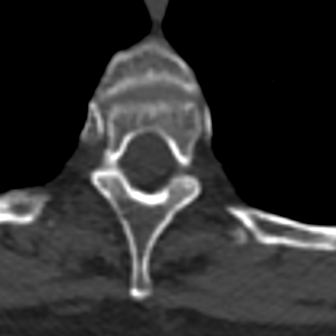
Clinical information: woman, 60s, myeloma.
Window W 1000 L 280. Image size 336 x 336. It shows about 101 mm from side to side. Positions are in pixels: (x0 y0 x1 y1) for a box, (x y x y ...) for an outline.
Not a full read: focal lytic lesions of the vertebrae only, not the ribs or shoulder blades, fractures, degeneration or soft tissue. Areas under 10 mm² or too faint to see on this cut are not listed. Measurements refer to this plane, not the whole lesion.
Axial CT slice, enlarged on the vertebra, conventional reconstruction; low-dose technique without contrast.
Thoracic spine.
Findings:
Focal lytic lesion, 10 x 9 mm, at (125 205 158 236); mean about 40 HU.
Summary: one focal lytic lesion.